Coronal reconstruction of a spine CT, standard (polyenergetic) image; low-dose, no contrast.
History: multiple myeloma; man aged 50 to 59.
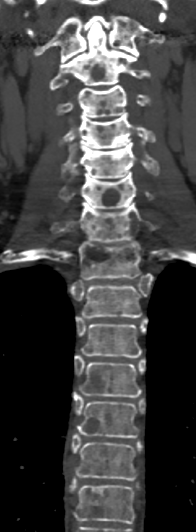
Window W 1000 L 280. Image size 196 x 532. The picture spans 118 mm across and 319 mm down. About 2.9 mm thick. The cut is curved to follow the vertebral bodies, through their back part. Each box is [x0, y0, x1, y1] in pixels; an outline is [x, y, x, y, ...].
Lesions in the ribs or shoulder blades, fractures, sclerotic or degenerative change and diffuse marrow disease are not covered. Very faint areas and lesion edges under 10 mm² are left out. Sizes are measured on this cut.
The image shows C1 to T8.
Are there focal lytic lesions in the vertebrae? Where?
11 x 10 mm focal osteolytic lesion, at [88, 64, 105, 80].
8 x 2 mm focal osteolytic lesion, at [97, 110, 109, 113].
5 x 3 mm focal osteolytic lesion, at [97, 126, 102, 132].
12 x 10 mm focal osteolytic lesion, at [102, 189, 119, 206].
4 x 3 mm focal osteolytic lesion, at [105, 219, 111, 223].
14 x 8 mm focal osteolytic lesion, at [129, 211, 141, 234].
18 x 12 mm focal osteolytic lesion, at [82, 247, 109, 268].
6 x 4 mm focal osteolytic lesion, at [126, 253, 134, 259].
6 x 4 mm focal osteolytic lesion, at [84, 346, 93, 352].
4 x 3 mm focal osteolytic lesion, at [131, 348, 137, 353].
14 x 11 mm focal osteolytic lesion, at [85, 372, 104, 392].
11 x 9 mm focal osteolytic lesion, at [84, 418, 99, 433].
7 x 3 mm focal osteolytic lesion, at [105, 414, 110, 424].
6 x 4 mm focal osteolytic lesion, at [81, 467, 89, 473].
9 x 4 mm focal osteolytic lesion, at [85, 490, 98, 499].
11 x 8 mm focal osteolytic lesion, at [88, 506, 104, 518].